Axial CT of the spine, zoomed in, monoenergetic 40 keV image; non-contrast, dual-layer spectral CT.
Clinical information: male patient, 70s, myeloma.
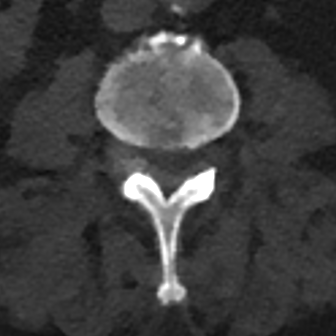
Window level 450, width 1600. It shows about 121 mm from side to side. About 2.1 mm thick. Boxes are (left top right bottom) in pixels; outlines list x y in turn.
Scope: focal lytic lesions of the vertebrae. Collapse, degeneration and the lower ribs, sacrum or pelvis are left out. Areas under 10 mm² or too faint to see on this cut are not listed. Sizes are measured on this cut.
Region: lumbar spine.
Vertebra: (95 32 240 302).
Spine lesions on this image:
No lytic lesion is recorded on this cut.